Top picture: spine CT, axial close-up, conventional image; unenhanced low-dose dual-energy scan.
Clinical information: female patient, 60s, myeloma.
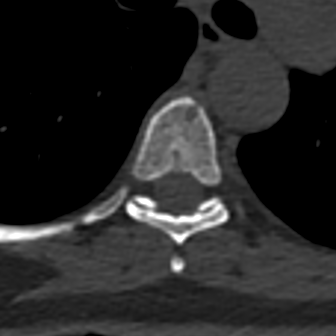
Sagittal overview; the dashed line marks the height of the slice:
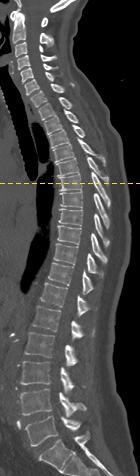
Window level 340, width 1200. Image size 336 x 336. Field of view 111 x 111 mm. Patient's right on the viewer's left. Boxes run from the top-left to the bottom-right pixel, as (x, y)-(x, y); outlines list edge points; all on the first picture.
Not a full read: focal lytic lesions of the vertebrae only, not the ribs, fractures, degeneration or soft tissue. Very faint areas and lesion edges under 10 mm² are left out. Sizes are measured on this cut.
Level: T6.
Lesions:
0.5 x 0.4 cm focal osteolytic lesion, at (186, 107)-(197, 120).
In all, one focal osteolytic lesion on this image.